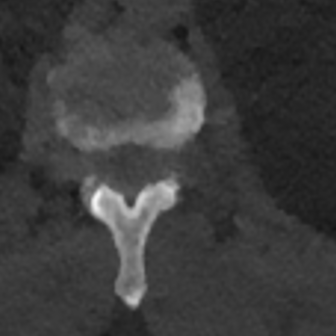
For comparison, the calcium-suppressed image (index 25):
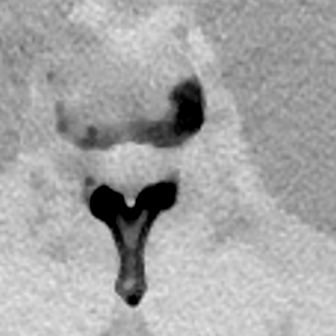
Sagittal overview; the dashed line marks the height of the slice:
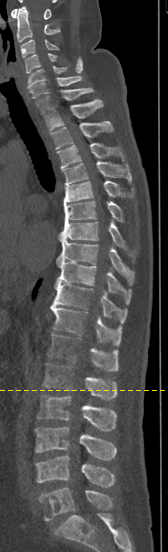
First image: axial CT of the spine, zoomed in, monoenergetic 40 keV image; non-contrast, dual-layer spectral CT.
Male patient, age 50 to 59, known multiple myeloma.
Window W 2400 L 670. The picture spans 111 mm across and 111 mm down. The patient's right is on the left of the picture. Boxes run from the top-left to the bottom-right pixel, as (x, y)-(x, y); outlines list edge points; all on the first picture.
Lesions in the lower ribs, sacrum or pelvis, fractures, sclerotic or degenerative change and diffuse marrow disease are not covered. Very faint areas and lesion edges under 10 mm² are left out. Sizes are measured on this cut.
Level: L1.
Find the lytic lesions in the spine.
No lytic lesion is recorded on this cut.